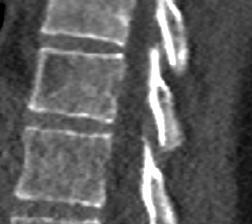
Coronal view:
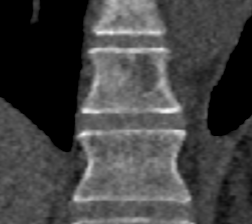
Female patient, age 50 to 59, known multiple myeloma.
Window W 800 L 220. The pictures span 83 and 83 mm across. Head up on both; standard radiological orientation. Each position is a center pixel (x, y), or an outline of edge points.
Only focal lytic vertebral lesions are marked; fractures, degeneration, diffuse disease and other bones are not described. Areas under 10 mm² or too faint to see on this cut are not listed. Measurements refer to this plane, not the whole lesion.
Two enlarged CT reformats of a vertebra, sagittal then coronal, conventional reconstruction; unenhanced low-dose dual-energy scan.
The pictures show the thoracic and lumbar spine.
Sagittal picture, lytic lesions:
Focal osteolytic lesion, 14 x 9 mm, outline (50, 54) (65, 56) (71, 66) (63, 74) (58, 87) (44, 93) (42, 87) (44, 61).
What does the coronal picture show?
- Focal osteolytic lesion, 14 x 10 mm, outline (138, 53) (146, 54) (157, 71) (157, 79) (148, 91) (142, 90) (136, 81) (130, 79) (130, 75) (119, 63) (120, 59) (132, 60).
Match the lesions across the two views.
The lesion at center (56, 73) (sagittal) is the one at center (138, 72) (coronal): 10 mm front to back, 13 mm side to side, 13 mm tall.